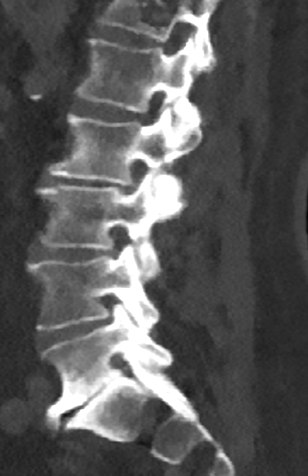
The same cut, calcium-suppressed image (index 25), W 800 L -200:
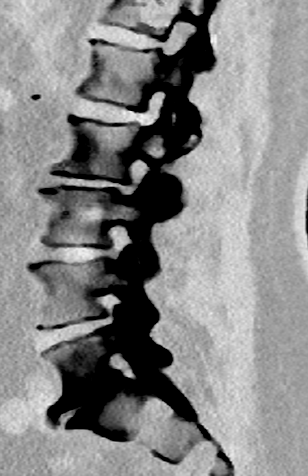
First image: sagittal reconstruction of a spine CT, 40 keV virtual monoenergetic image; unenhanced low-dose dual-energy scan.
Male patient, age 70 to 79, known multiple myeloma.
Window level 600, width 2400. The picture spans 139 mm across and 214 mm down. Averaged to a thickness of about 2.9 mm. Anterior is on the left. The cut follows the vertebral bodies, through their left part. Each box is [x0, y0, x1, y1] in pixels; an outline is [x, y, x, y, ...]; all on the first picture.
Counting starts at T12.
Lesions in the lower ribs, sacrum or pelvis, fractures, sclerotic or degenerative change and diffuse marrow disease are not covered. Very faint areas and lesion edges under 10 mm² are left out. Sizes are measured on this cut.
The image shows T12 to L5.
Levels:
T12: [99, 0, 216, 64]
L1: [78, 37, 204, 117]
L2: [50, 106, 201, 215]
L3: [39, 172, 175, 275]
L4: [29, 246, 157, 331]
L5: [43, 305, 170, 416]
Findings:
[{"label": "lytic lesion", "size": "partly shown", "location": "in 2 parts, [139, 0, 181, 27] and [184, 0, 200, 11]"},
{"label": "lytic lesion", "size": "0.8 x 0.6 cm", "location": "[86, 206, 103, 218]"}]